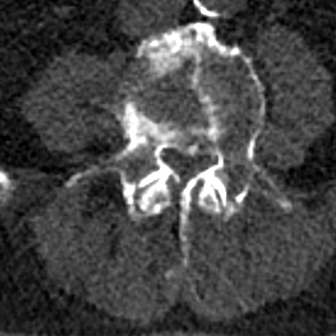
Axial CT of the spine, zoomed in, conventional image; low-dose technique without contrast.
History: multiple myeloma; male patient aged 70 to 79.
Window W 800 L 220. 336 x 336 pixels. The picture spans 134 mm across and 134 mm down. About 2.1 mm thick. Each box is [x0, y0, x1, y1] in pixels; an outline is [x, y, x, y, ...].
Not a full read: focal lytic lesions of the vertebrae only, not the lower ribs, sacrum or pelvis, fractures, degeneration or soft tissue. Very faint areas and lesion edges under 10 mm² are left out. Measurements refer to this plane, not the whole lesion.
The slice lies in the lumbar spine.
The slice cuts parts of L3 and L4.
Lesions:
0.5 x 0.3 cm osteolytic lesion, at [131, 160, 138, 173].
0.6 x 0.3 cm osteolytic lesion, at [182, 60, 190, 73].
1.7 x 1.2 cm osteolytic lesion, in 2 parts (size of the first), [219, 111, 253, 152] and [209, 58, 249, 93].